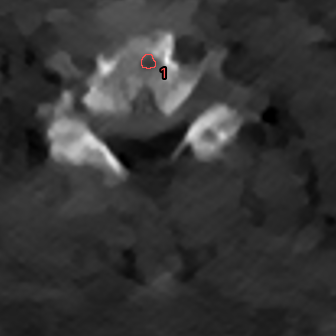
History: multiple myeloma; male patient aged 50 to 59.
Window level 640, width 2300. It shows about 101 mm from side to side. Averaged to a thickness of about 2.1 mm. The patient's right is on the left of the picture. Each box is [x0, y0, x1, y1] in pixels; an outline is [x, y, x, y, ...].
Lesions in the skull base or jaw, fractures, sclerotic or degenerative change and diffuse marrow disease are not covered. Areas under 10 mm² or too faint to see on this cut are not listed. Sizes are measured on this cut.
Transverse CT image centered on the spine, virtual monoenergetic reconstruction at 40 keV; unenhanced low-dose dual-energy scan.
Cervical spine.
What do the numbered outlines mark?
1. Focal osteolytic lesion, 4 by 4 mm, at [142, 55, 154, 67].